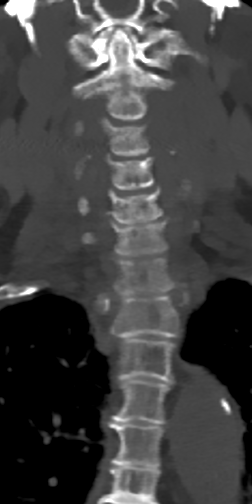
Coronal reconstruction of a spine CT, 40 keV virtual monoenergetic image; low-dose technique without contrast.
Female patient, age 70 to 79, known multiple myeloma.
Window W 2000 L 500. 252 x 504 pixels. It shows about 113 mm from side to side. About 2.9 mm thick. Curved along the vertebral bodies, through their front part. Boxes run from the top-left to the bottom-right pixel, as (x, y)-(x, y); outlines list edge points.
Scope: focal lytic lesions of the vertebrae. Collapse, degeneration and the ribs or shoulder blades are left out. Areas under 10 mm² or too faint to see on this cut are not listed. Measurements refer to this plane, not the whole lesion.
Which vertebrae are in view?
The image shows C1 to T5.
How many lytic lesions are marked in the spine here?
Five focal osteolytic lesions.
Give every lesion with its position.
7 x 5 mm focal osteolytic lesion, at (117, 76)-(128, 91).
6 x 4 mm focal osteolytic lesion, at (149, 313)-(158, 324).
12 x 10 mm focal osteolytic lesion, at (141, 346)-(163, 371).
8 x 3 mm focal osteolytic lesion, at (149, 391)-(156, 407).
8 x 5 mm focal osteolytic lesion, at (129, 474)-(139, 492).